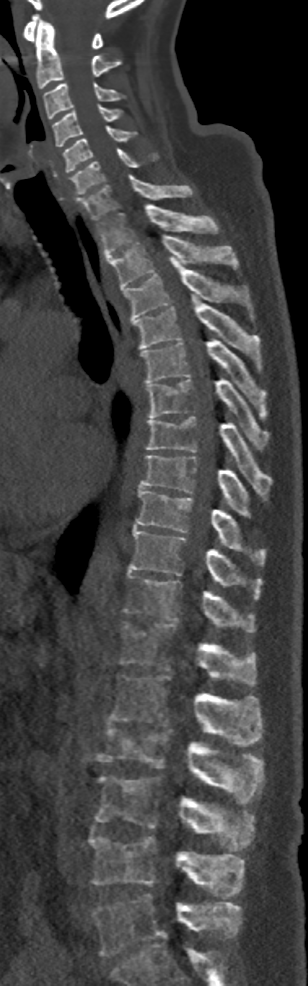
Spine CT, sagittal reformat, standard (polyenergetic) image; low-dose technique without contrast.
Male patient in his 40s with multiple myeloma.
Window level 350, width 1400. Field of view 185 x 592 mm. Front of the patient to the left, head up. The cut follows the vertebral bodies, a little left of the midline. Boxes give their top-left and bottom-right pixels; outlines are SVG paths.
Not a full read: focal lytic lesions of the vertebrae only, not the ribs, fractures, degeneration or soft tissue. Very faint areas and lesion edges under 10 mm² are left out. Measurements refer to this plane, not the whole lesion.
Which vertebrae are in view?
Vertebrae in view: C1 to L5.
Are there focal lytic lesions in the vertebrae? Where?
6 mm lytic lesion, at x1=42 y1=56 x2=48 y2=65.
7 mm lytic lesion, at x1=88 y1=204 x2=95 y2=214.
6 mm lytic lesion, at x1=153 y1=390 x2=157 y2=399.
17 mm lytic lesion, in 2 parts (size of the first), x1=179 y1=388 x2=196 y2=411 and x1=166 y1=397 x2=172 y2=407.
14 mm lytic lesion, at x1=175 y1=427 x2=198 y2=445.
9 mm lytic lesion, at x1=186 y1=460 x2=194 y2=473.
10 mm lytic lesion, at x1=177 y1=543 x2=186 y2=557.
12 mm lytic lesion, at x1=128 y1=579 x2=145 y2=593.
11 mm lytic lesion, at x1=129 y1=600 x2=143 y2=610.
16 mm lytic lesion, at x1=108 y1=793 x2=134 y2=810.
11 mm lytic lesion, at x1=107 y1=864 x2=124 y2=874.
7 mm lytic lesion, at x1=99 y1=911 x2=110 y2=922.
16 mm lytic lesion, at x1=134 y1=911 x2=152 y2=935.